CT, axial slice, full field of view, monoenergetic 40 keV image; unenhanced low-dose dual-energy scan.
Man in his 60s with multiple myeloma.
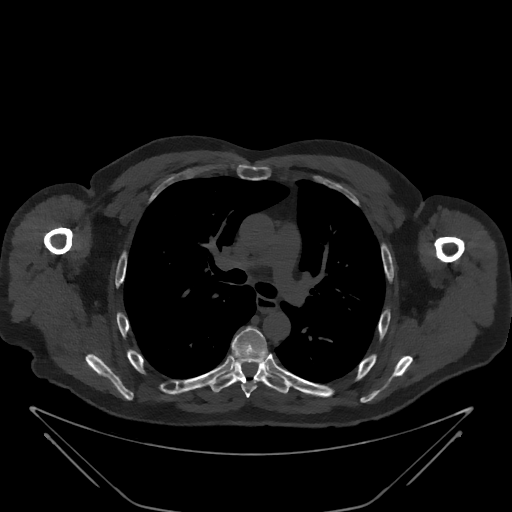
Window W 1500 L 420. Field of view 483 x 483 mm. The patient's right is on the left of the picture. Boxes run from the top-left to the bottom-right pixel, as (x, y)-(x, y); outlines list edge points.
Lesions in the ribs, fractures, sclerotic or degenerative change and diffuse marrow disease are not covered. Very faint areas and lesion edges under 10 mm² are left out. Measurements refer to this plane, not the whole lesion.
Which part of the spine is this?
Thoracic spine.
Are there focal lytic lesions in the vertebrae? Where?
No lytic lesion was outlined on this cut.